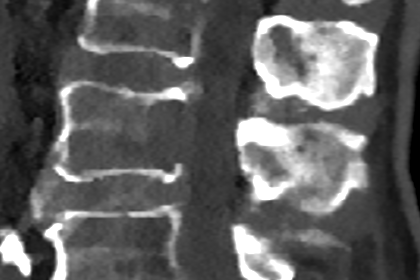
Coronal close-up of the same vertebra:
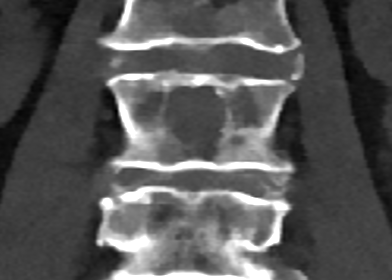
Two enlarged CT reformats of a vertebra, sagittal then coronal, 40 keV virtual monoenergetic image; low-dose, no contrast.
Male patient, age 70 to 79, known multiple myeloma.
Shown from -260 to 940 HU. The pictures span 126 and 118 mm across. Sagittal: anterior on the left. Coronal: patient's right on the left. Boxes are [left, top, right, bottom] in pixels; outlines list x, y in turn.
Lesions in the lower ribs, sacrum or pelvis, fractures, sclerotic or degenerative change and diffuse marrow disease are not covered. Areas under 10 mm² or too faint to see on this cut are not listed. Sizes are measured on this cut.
The pictures show the lumbar spine.
Centered on L3. Also in view: L2 and L4.
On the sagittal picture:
- 2.1 x 1.1 cm osteolytic lesion, at [147, 100, 184, 170].
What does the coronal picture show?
Partly shown osteolytic lesion, at [210, 0, 236, 7].
2.4 x 1.5 cm osteolytic lesion, outline [182, 86, 210, 86, 221, 103, 218, 116, 221, 122, 218, 134, 212, 139, 215, 154, 210, 159, 182, 154, 186, 146, 175, 129, 178, 109, 169, 98, 170, 92].
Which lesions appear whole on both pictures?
The lesion at [147, 100, 184, 170] (sagittal) is the one at [169, 86, 221, 159] (coronal): 11 mm front to back, 16 mm side to side, 22 mm tall.